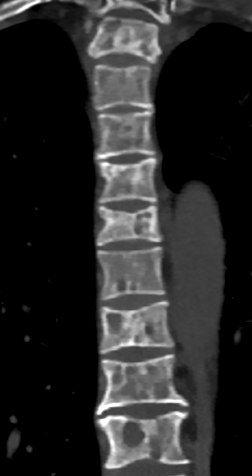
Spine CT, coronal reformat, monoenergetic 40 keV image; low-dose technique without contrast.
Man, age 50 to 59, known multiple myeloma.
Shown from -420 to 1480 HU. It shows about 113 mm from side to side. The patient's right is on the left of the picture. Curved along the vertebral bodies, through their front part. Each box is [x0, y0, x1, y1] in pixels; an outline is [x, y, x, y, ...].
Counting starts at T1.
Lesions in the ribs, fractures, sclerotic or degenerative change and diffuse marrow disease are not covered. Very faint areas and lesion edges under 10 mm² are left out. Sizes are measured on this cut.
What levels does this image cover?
Levels shown: T1 to T10.
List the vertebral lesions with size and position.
- Partly shown osteolytic lesion, at [136, 0, 159, 11].
- 0.8 x 0.5 cm osteolytic lesion, in 2 parts (size of the first), [105, 20, 120, 31] and [105, 38, 111, 47].
- 1.0 x 0.5 cm osteolytic lesion, at [139, 32, 150, 54].
- 0.8 x 0.5 cm osteolytic lesion, at [99, 71, 110, 85].
- 1.1 x 0.5 cm osteolytic lesion, in 2 parts (size of the first), [108, 139, 131, 149] and [110, 124, 130, 132].
- 1.4 x 1.0 cm osteolytic lesion, outline [119, 173, 131, 173, 129, 179, 121, 181, 127, 182, 132, 190, 130, 192, 120, 192, 116, 195, 111, 195, 110, 189, 113, 184, 113, 178].
- 0.4 x 0.4 cm osteolytic lesion, at [134, 224, 142, 233].
- 0.6 x 0.4 cm osteolytic lesion, at [117, 278, 125, 290].
- 0.9 x 0.7 cm osteolytic lesion, at [106, 313, 120, 331].
- 0.7 x 0.4 cm osteolytic lesion, at [145, 323, 153, 337].
- 1.3 x 0.8 cm osteolytic lesion, in 4 parts (size of the first), [121, 379, 148, 399], [155, 381, 168, 397], [112, 367, 122, 383] and [147, 366, 155, 374].
- 0.5 x 0.3 cm osteolytic lesion, at [125, 367, 135, 374].
- 1.2 x 1.0 cm osteolytic lesion, outline [127, 422, 133, 422, 139, 425, 144, 433, 144, 437, 136, 446, 128, 446, 123, 441, 123, 427].
- 0.9 x 0.7 cm osteolytic lesion, at [150, 439, 165, 458].